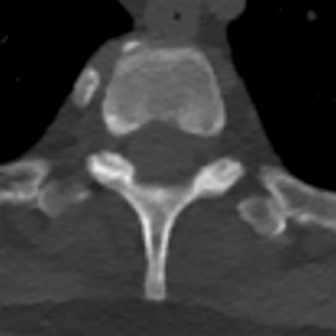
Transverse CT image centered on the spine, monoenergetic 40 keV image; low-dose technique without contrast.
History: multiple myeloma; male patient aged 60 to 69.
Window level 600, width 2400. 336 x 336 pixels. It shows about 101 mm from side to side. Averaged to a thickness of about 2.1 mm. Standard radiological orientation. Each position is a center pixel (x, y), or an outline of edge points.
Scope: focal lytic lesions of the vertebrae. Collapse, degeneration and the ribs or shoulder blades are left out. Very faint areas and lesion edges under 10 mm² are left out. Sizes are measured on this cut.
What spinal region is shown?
Region: thoracic spine.
The slice cuts parts of T2 and T3.
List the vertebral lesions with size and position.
No lytic lesion is recorded on this cut.